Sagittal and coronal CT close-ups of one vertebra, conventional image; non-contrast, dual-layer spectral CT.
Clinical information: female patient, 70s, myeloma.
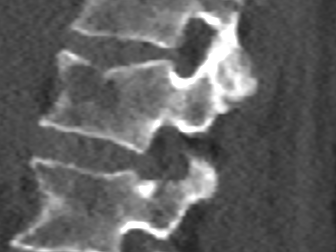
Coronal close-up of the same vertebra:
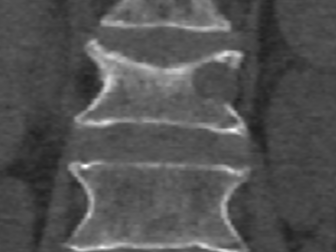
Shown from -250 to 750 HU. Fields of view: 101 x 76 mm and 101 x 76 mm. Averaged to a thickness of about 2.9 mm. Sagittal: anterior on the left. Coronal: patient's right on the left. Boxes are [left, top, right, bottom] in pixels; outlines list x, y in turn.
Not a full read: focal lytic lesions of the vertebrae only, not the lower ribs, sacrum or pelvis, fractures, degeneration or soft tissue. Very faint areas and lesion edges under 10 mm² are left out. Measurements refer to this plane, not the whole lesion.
Thoracic and lumbar spine.
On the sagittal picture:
18 mm focal osteolytic lesion, outline [77, 65, 96, 68, 103, 81, 111, 80, 116, 85, 119, 100, 112, 110, 101, 108, 92, 99, 79, 103, 72, 102, 68, 76, 72, 67]; mean about 50 HU.
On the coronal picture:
13 mm focal osteolytic lesion, outline [208, 63, 226, 65, 223, 100, 219, 102, 213, 98, 199, 97, 192, 83, 195, 70]; mean about 50 HU.
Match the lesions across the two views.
Sagittal [68, 65, 119, 110] matches coronal [192, 63, 227, 102]; AP 15 mm, transverse 11 mm, craniocaudal 14 mm.